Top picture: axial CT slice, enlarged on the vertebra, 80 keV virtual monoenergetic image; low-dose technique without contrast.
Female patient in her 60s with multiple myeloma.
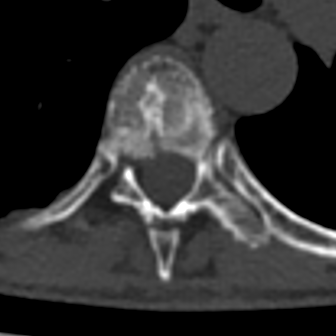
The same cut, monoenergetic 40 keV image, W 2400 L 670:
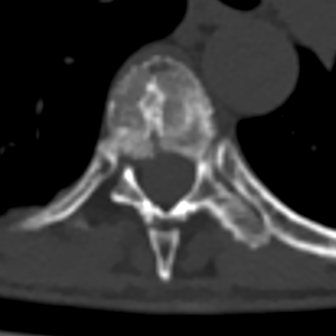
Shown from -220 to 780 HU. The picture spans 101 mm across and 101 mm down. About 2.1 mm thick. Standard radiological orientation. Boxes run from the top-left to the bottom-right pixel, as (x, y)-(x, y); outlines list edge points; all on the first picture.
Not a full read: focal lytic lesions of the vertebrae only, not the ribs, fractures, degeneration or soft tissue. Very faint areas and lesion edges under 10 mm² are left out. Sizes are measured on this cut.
The slice lies in the thoracic spine.
Findings:
0.6 x 0.3 cm osteolytic lesion, at (150, 62)-(168, 74).
Total: one osteolytic lesion.